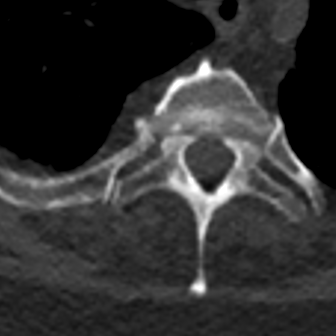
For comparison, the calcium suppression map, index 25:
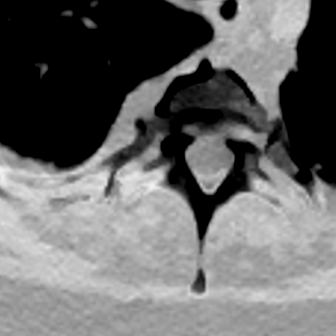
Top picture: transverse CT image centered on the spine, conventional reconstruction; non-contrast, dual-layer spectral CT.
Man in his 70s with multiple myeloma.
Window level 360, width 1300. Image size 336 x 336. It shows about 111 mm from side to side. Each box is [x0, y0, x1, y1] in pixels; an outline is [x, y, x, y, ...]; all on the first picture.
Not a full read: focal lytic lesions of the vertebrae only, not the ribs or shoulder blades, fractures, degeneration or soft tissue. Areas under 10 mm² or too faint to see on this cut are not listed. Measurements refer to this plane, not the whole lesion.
Thoracic spine.
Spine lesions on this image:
No lytic lesion is recorded on this cut.